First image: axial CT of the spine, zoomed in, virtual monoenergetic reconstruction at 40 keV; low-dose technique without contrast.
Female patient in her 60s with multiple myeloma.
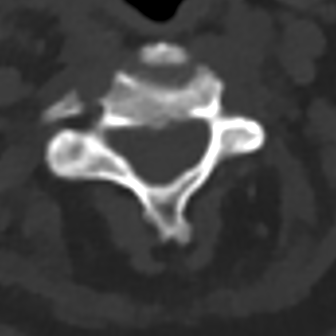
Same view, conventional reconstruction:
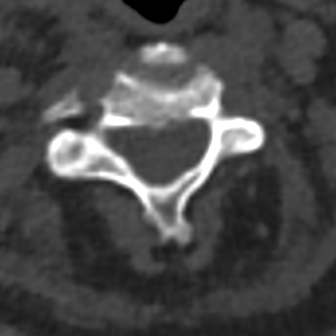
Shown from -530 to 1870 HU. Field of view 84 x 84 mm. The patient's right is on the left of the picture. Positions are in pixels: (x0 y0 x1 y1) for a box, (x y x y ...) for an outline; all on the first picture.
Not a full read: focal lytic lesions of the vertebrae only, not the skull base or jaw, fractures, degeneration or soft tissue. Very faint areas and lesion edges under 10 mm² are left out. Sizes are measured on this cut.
Region: cervical spine.
The vertebra's cross-section is at (45 68 263 242).
Recorded lesions:
No lytic lesion was outlined on this cut.